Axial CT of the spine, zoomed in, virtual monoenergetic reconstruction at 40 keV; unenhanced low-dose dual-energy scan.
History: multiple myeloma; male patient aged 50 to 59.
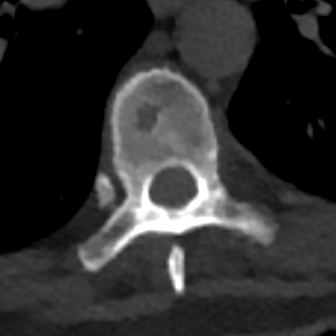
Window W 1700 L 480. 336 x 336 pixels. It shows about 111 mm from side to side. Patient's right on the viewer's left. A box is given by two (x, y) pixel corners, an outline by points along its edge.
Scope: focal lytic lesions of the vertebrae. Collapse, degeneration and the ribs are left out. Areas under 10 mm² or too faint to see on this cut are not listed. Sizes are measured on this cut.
The slice lies in the thoracic spine.
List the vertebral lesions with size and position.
Osteolytic lesion, 1.0 x 0.7 cm, outline (144, 102) (158, 108) (157, 119) (148, 131) (142, 131) (137, 127) (137, 109).
Total: one osteolytic lesion.